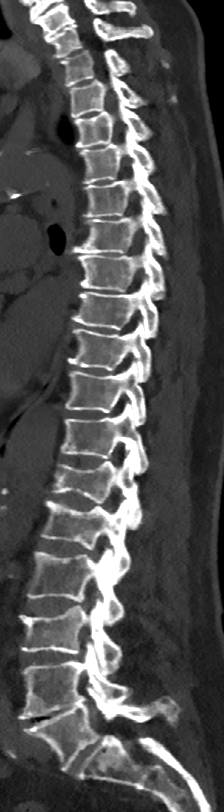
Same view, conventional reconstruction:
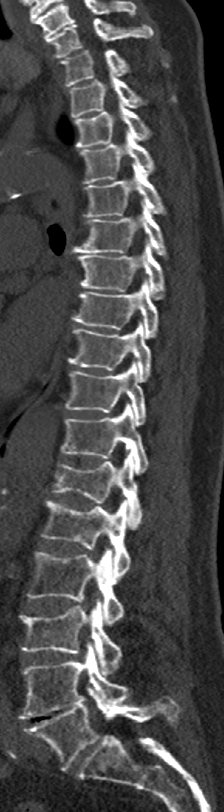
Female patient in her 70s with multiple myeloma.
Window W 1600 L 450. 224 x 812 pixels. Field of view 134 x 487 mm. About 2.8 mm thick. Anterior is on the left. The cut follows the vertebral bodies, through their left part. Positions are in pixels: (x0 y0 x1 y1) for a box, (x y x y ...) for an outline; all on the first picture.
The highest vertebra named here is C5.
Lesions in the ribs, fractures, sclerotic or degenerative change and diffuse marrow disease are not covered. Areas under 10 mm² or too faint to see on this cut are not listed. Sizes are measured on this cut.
Top picture: spine CT, sagittal reformat, 40 keV virtual monoenergetic image; non-contrast, dual-layer spectral CT.
Vertebrae in view: C5 to L5.
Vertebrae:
C5: (25 0 62 22); C6: (36 0 136 39); C7: (47 18 153 57); T1: (61 50 127 86); T2: (70 74 139 117); T3: (75 106 151 147); T4: (80 134 154 183); T5: (86 165 165 216); T6: (74 205 165 255); T7: (78 243 164 298); T8: (73 281 158 337); T9: (69 323 150 381); T10: (65 363 145 425); T11: (61 404 147 473); T12: (52 452 142 528); L1: (41 501 130 581); L2: (27 549 124 624); L3: (20 601 120 675); L4: (19 643 128 719); L5: (28 689 177 769)
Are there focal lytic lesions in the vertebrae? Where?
5 by 3 mm focal osteolytic lesion, at (123 90 129 97).
7 by 4 mm focal osteolytic lesion, at (100 127 106 138).
14 by 7 mm focal osteolytic lesion, at (52 514 64 535).
5 by 5 mm focal osteolytic lesion, at (35 586 42 593).